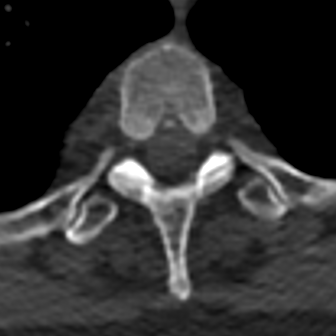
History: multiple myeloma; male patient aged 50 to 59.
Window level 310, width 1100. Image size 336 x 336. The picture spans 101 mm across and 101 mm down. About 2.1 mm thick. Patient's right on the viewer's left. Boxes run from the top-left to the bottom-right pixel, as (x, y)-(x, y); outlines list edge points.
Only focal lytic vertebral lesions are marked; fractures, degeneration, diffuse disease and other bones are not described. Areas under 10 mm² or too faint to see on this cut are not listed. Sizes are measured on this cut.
Axial CT slice, enlarged on the vertebra, conventional image; low-dose, no contrast.
Region: thoracic spine.
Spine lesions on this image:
No lytic lesion is recorded on this cut.